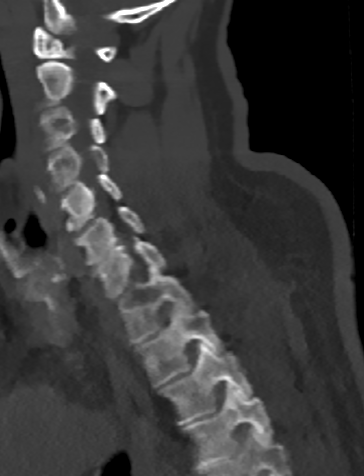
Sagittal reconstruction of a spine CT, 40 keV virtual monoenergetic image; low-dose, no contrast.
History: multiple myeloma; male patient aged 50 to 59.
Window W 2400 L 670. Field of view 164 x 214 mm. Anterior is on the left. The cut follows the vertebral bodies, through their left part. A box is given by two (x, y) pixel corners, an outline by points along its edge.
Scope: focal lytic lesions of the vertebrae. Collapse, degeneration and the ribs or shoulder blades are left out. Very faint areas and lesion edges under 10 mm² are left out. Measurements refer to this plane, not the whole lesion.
The image shows C1 to T5.
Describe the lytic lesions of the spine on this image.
| Finding | Size | Location |
|---|---|---|
| lytic lesion | 6 by 3 mm | (53, 119)-(65, 126) |
| lytic lesion | 11 by 7 mm | (133, 287)-(156, 304) |
| lytic lesion | 7 by 6 mm | (159, 360)-(174, 375) |